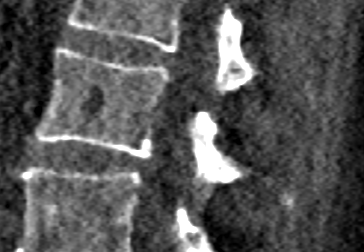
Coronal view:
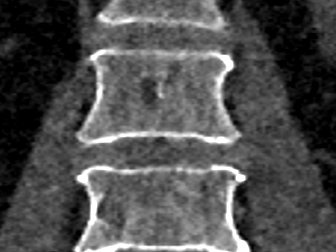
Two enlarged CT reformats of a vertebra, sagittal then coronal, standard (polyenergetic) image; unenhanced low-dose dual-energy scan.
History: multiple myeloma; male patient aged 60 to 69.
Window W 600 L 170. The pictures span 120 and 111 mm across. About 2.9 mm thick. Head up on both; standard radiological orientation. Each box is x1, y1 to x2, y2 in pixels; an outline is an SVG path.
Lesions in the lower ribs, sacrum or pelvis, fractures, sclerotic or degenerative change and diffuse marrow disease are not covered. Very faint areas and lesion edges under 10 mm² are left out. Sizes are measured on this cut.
Region: lumbar spine.
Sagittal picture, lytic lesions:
| Finding | Size | Location |
|---|---|---|
| focal osteolytic lesion | 0.9 x 0.6 cm | x1=83 y1=86 x2=103 y2=113 |
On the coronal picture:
| Label | Size on this cut | Position |
|---|---|---|
| focal osteolytic lesion | 1.0 x 0.6 cm | x1=141 y1=79 x2=158 y2=108 |
| focal osteolytic lesion | 0.4 x 0.3 cm | x1=112 y1=214 x2=122 y2=227 |
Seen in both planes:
The lesion at x1=83 y1=86 x2=103 y2=113 (sagittal) is the one at x1=141 y1=79 x2=158 y2=108 (coronal): 7 mm front to back, 6 mm side to side, 10 mm tall.